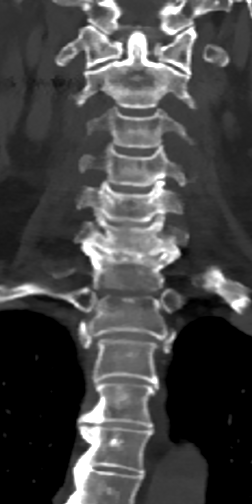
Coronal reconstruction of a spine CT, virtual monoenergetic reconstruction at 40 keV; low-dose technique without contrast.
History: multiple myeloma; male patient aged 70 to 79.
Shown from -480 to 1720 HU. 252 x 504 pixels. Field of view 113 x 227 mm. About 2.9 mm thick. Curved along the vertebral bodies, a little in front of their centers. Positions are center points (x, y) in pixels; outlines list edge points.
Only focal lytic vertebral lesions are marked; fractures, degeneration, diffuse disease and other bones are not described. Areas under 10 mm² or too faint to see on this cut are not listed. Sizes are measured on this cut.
The image shows C1 to T5.
Recorded lesions:
15 by 8 mm lytic lesion, at center (136, 78). Lytic lesion, 6 by 3 mm, at center (114, 167). 8 by 5 mm lytic lesion, seen as 2 separate areas, of which the first was measured, center (129, 208) and center (119, 208). Lytic lesion, 8 by 6 mm, at center (147, 306). 7 by 3 mm lytic lesion, at center (154, 328).
Total: five lytic lesions. The largest measures 15 by 8 mm.